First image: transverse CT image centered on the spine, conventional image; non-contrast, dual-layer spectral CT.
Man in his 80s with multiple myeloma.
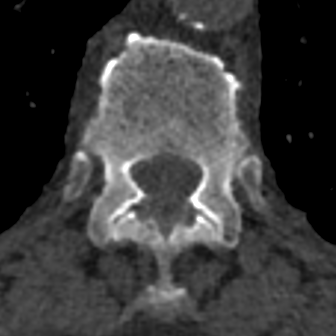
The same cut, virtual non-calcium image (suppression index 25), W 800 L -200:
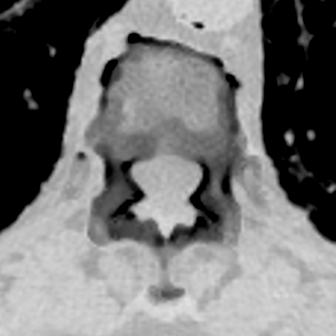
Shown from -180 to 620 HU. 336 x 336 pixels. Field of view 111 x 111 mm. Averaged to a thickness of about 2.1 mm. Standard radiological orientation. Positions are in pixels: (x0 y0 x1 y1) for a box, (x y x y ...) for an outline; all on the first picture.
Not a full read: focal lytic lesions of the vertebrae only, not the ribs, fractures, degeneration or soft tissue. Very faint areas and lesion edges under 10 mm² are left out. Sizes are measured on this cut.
The slice lies in the thoracic spine.
Vertebra: (81 34 249 246).
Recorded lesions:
No lytic lesion was outlined on this cut.